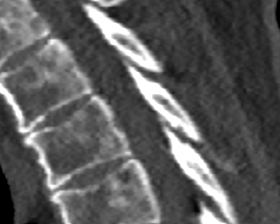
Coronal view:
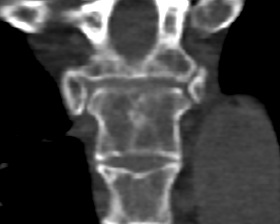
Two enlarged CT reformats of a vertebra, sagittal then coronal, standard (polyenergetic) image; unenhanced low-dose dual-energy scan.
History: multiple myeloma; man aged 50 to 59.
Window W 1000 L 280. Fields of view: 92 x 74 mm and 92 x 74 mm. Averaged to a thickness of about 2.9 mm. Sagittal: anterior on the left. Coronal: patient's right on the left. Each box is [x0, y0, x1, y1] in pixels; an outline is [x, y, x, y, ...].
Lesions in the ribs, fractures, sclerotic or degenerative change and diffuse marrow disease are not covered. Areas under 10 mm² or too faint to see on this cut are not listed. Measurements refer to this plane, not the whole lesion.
Thoracic spine.
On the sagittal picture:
[{"label": "lytic lesion", "size": "18 x 12 mm", "location": "in 2 parts (size of the first), outline [46, 83, 55, 83, 63, 87, 64, 91, 45, 111, 39, 111, 30, 121, 26, 122, 25, 113, 10, 88, 14, 86, 41, 88] and [21, 67, 35, 77]"},
{"label": "lytic lesion", "size": "18 x 11 mm", "location": "[48, 136, 100, 173]"},
{"label": "lytic lesion", "size": "partly shown", "location": "in 2 parts, [71, 183, 121, 223] and [119, 172, 130, 184]"}]
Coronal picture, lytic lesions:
[{"label": "lytic lesion", "size": "10 x 6 mm", "location": "[159, 51, 187, 70]"},
{"label": "lytic lesion", "size": "19 x 11 mm", "location": "in 2 parts (size of the first), outline [166, 99, 169, 99, 172, 104, 170, 108, 170, 119, 173, 123, 173, 133, 170, 137, 172, 144, 167, 145, 161, 140, 156, 140, 144, 147, 137, 145, 136, 140, 142, 132, 154, 126, 150, 121, 156, 118, 155, 113] and [106, 97, 134, 150]"},
{"label": "lytic lesion", "size": "17 x 15 mm", "location": "[116, 171, 164, 218]"}]